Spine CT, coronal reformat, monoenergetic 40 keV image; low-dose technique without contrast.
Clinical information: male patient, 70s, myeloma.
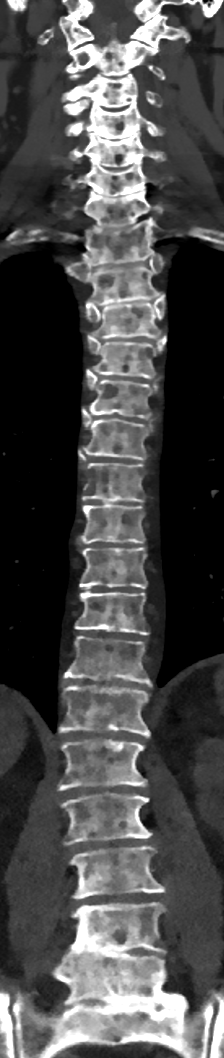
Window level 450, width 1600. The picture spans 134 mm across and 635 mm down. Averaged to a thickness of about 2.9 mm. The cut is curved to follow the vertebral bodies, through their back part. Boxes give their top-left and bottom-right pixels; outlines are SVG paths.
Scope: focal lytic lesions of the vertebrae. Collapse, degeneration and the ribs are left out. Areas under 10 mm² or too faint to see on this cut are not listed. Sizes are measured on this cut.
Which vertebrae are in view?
Vertebrae in view: C1 to L5.
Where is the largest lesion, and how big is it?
18 by 8 mm focal osteolytic lesion, in 2 parts (size of the first), x1=83 y1=468 x2=96 y2=495 and x1=101 y1=471 x2=108 y2=492.
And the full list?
- 7 by 6 mm focal osteolytic lesion, at x1=79 y1=53 x2=88 y2=64.
- 6 by 3 mm focal osteolytic lesion, at x1=106 y1=53 x2=111 y2=60.
- 7 by 5 mm focal osteolytic lesion, at x1=115 y1=122 x2=123 y2=133.
- 7 by 5 mm focal osteolytic lesion, at x1=115 y1=154 x2=122 y2=164.
- 5 by 4 mm focal osteolytic lesion, at x1=125 y1=173 x2=132 y2=179.
- 5 by 3 mm focal osteolytic lesion, at x1=119 y1=210 x2=124 y2=217.
- 6 by 3 mm focal osteolytic lesion, at x1=137 y1=201 x2=144 y2=207.
- 16 by 8 mm focal osteolytic lesion, at x1=120 y1=227 x2=144 y2=241.
- 10 by 7 mm focal osteolytic lesion, at x1=99 y1=275 x2=113 y2=286.
- 5 by 5 mm focal osteolytic lesion, at x1=120 y1=290 x2=127 y2=297.
- 5 by 3 mm focal osteolytic lesion, at x1=125 y1=319 x2=131 y2=326.
- 8 by 5 mm focal osteolytic lesion, at x1=132 y1=307 x2=142 y2=317.
- 4 by 3 mm focal osteolytic lesion, at x1=101 y1=365 x2=106 y2=370.
- 5 by 3 mm focal osteolytic lesion, at x1=122 y1=365 x2=127 y2=371.
- 6 by 5 mm focal osteolytic lesion, at x1=145 y1=348 x2=152 y2=357.
- 12 by 9 mm focal osteolytic lesion, in 2 parts (size of the first), x1=101 y1=384 x2=118 y2=398 and x1=114 y1=400 x2=125 y2=408.
- 8 by 4 mm focal osteolytic lesion, at x1=101 y1=424 x2=109 y2=435.
- 6 by 5 mm focal osteolytic lesion, at x1=112 y1=446 x2=121 y2=453.
- 18 by 8 mm focal osteolytic lesion, in 2 parts (size of the first), x1=83 y1=468 x2=96 y2=495 and x1=101 y1=471 x2=108 y2=492.
- 9 by 6 mm focal osteolytic lesion, at x1=121 y1=513 x2=132 y2=525.
- 9 by 4 mm focal osteolytic lesion, at x1=90 y1=603 x2=103 y2=611.
- 7 by 4 mm focal osteolytic lesion, at x1=130 y1=603 x2=139 y2=613.
- 5 by 4 mm focal osteolytic lesion, at x1=106 y1=645 x2=113 y2=651.
- 9 by 6 mm focal osteolytic lesion, in 2 parts (size of the first), x1=93 y1=747 x2=107 y2=756 and x1=107 y1=759 x2=113 y2=763.
- 6 by 3 mm focal osteolytic lesion, in 2 parts (size of the first), x1=75 y1=803 x2=83 y2=808 and x1=78 y1=813 x2=86 y2=817.
- 4 by 3 mm focal osteolytic lesion, at x1=119 y1=822 x2=124 y2=827.
- 11 by 8 mm focal osteolytic lesion, at x1=112 y1=926 x2=127 y2=943.
- 6 by 4 mm focal osteolytic lesion, at x1=141 y1=988 x2=150 y2=994.